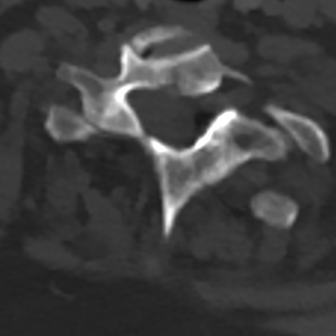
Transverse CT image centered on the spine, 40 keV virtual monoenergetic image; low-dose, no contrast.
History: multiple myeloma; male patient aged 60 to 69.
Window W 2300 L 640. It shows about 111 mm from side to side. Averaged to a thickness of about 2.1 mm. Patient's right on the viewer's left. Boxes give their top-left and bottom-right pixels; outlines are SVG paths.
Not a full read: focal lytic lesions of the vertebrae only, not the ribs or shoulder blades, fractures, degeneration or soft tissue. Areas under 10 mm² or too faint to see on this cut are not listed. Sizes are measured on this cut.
Cervical and thoracic spine.
Recorded lesions:
6 x 4 mm focal osteolytic lesion, at x1=234 y1=134 x2=253 y2=147.
In all, one focal osteolytic lesion on this image.